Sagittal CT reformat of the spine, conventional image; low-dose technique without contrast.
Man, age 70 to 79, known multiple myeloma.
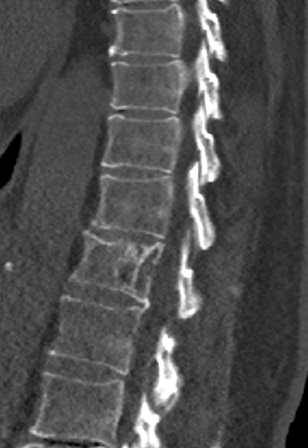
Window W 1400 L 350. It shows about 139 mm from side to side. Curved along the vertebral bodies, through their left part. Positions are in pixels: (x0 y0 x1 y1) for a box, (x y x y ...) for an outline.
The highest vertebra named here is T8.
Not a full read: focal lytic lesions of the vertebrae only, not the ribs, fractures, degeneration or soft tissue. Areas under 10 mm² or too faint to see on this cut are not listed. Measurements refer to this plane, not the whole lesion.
Levels shown: T8 to L2.
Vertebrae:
T8: (108 0 225 61); T9: (109 43 221 118); T10: (101 107 219 182); T11: (91 162 215 249); T12: (70 231 199 318); L1: (50 296 180 409); L2: (29 373 160 447)
Spine lesions on this image:
7 x 4 mm lytic lesion, seen as 2 separate areas, of which the first was measured, (120 266 130 281) and (135 279 143 289).
In all, one lytic lesion on this image.